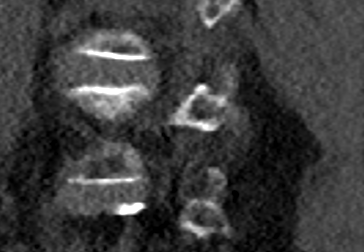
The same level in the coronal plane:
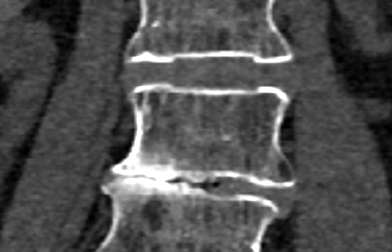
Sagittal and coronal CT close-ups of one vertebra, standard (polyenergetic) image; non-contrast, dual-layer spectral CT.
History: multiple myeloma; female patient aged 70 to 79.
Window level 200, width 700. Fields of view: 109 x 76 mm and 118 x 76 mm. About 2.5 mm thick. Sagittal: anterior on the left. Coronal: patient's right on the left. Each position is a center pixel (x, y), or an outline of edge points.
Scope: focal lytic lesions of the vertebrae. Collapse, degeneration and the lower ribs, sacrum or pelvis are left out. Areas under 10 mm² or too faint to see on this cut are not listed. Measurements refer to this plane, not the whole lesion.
Region: lumbar spine.
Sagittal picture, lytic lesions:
- 7 by 3 mm focal osteolytic lesion, at center (126, 47).
- 13 by 6 mm focal osteolytic lesion, at center (104, 166); mean about -10 HU.
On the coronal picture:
5 by 3 mm focal osteolytic lesion, at center (223, 38).
5 by 3 mm focal osteolytic lesion, at center (153, 101).
6 by 3 mm focal osteolytic lesion, at center (284, 170).
10 by 6 mm focal osteolytic lesion, at center (153, 214); mean about -20 HU.
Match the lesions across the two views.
The lesion at center (104, 166) (sagittal) is the one at center (284, 170) (coronal): 12 mm front to back, 4 mm side to side, 7 mm tall.